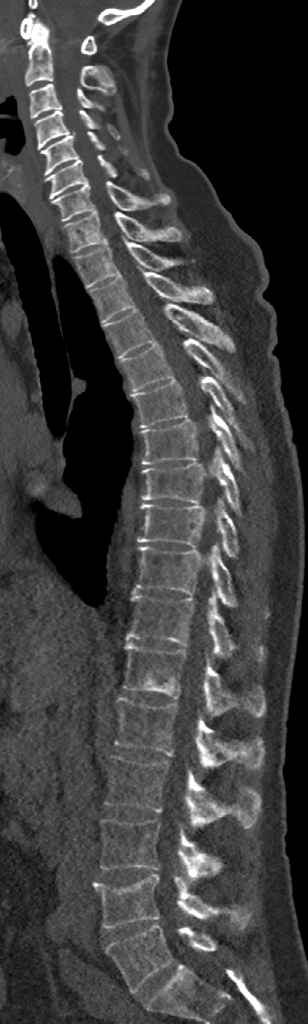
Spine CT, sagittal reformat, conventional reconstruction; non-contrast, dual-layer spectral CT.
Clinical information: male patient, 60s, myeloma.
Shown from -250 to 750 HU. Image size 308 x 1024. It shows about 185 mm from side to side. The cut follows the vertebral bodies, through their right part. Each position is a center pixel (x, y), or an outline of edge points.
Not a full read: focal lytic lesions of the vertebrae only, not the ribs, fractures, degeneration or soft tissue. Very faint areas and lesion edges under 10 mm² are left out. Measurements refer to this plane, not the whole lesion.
Levels shown: C1 to L5.
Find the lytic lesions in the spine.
6 x 5 mm focal osteolytic lesion, at center (156, 560).
7 x 5 mm focal osteolytic lesion, at center (133, 674).
5 x 3 mm focal osteolytic lesion, at center (149, 907).